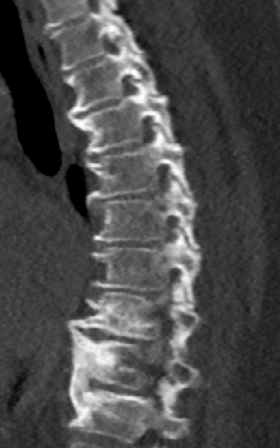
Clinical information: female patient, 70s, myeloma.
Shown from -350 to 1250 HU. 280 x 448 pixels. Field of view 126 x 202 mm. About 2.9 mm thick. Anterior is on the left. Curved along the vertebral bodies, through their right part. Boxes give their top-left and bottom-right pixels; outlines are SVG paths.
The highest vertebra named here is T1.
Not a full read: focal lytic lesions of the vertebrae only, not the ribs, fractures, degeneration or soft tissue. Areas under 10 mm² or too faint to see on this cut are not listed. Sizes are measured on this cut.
Sagittal reconstruction of a spine CT, standard (polyenergetic) image; low-dose, no contrast.
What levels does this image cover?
Levels shown: T1 to T10.
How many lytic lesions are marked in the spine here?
Five focal osteolytic lesions.
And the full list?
- Focal osteolytic lesion, 8 x 5 mm, at x1=84 y1=27 x2=95 y2=43.
- Focal osteolytic lesion, 11 x 7 mm, at x1=82 y1=69 x2=103 y2=87.
- Focal osteolytic lesion, 10 x 5 mm, at x1=111 y1=165 x2=128 y2=178.
- Focal osteolytic lesion, 5 x 4 mm, at x1=141 y1=213 x2=151 y2=222.
- Focal osteolytic lesion, 8 x 4 mm, at x1=119 y1=374 x2=136 y2=383.